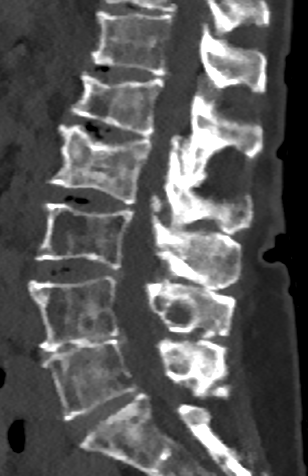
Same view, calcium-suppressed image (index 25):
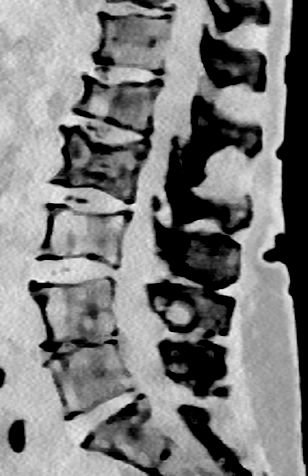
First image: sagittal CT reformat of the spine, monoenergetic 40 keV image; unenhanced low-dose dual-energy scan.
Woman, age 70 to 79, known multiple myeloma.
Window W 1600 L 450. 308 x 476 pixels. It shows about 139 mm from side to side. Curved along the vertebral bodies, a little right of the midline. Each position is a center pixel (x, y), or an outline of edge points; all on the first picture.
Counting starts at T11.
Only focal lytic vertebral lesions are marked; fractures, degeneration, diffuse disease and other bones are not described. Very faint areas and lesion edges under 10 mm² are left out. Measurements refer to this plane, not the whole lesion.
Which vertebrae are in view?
The image shows T11 to L5.
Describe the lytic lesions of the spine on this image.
1.0 x 0.8 cm osteolytic lesion, outline (95, 96) (102, 96) (109, 100) (107, 114) (96, 114) (90, 111) (89, 104) (91, 98).
2.2 x 1.5 cm osteolytic lesion, in 3 parts (size of the first), outline (62, 212) (84, 216) (88, 231) (79, 237) (73, 237) (67, 234) (66, 253) (55, 254) (52, 250) (52, 232) (54, 230) (54, 220), outline (117, 216) (122, 216) (122, 224) (118, 232) (110, 235) (116, 240) (116, 254) (114, 260) (110, 261) (106, 258) (106, 245) (109, 242) (106, 238) (106, 232) (108, 230) (106, 224) and center (86, 246).
2.3 x 0.9 cm osteolytic lesion, in 3 parts (size of the first), outline (52, 288) (60, 288) (64, 293) (63, 300) (66, 302) (67, 310) (64, 317) (64, 334) (61, 337) (56, 337) (56, 332) (50, 323) (47, 312) (47, 306) (50, 301) (50, 289), center (104, 300) and center (88, 321).
1.2 x 0.9 cm osteolytic lesion, outline (176, 304) (186, 307) (192, 312) (192, 317) (187, 323) (176, 323) (167, 317) (171, 307).
1.2 x 0.6 cm osteolytic lesion, in 2 parts (size of the first), center (72, 394) and center (56, 365).
1.1 x 0.6 cm osteolytic lesion, at center (112, 356).